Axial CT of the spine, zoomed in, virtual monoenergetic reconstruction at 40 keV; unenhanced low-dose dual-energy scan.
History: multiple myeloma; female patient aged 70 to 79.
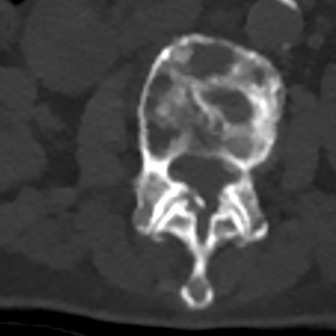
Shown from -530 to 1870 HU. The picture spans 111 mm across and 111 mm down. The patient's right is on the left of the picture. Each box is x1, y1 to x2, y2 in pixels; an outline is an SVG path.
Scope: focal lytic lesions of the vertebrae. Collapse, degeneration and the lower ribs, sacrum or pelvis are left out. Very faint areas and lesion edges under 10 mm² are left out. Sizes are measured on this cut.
The slice lies in the lumbar spine.
The slice cuts parts of L1 and L2.
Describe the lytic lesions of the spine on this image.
Focal lytic lesion, 12 mm, seen as 2 separate areas, of which the first was measured, x1=147 y1=120 x2=180 y2=151 and outline M156 76H168L172 85L158 96L154 109L148 110L146 99L149 87Z. Focal lytic lesion, 17 mm, seen as 2 separate areas, of which the first was measured, x1=185 y1=43 x2=233 y2=78 and x1=194 y1=127 x2=215 y2=146.
In all, two focal lytic lesions on this image. Largest: 17 mm.